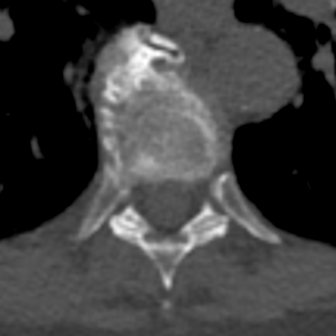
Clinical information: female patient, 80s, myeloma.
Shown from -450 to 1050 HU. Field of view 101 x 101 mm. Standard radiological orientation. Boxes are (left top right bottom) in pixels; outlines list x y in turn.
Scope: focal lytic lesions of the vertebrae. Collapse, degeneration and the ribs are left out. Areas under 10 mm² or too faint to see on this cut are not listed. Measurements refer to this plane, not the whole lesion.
Spine CT, axial close-up, standard (polyenergetic) image; low-dose technique without contrast.
The slice lies in the thoracic spine.
The vertebra's cross-section is at (100 32 227 286).
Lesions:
No focal lytic lesion is marked on this image.